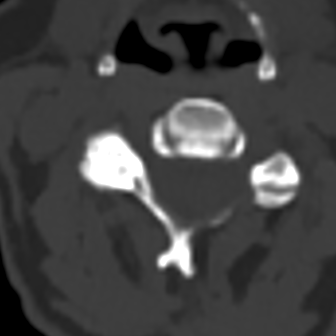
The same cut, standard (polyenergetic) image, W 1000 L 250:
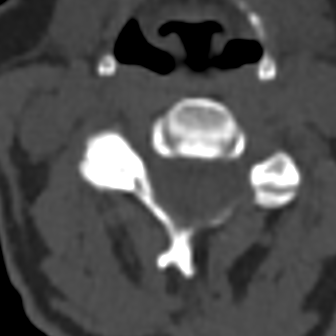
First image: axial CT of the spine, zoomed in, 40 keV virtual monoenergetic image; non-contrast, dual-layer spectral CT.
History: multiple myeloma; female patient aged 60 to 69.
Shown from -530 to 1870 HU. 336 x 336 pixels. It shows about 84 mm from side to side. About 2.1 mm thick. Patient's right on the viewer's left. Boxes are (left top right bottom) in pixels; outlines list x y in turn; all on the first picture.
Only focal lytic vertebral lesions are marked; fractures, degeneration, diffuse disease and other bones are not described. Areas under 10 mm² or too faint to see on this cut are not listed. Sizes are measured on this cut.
Region: cervical spine.
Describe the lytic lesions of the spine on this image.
No focal lytic lesion is marked on this image.